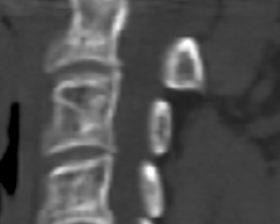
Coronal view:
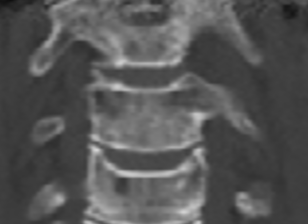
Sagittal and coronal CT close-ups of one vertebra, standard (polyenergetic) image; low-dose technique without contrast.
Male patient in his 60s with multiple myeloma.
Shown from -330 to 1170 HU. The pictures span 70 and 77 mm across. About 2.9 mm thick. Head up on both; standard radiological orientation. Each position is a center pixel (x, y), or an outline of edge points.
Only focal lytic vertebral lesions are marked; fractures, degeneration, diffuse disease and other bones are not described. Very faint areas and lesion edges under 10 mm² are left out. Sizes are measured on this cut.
Region: cervical spine.
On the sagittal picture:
- 5 by 3 mm osteolytic lesion, at center (75, 94).
- 6 by 4 mm osteolytic lesion, at center (97, 176).
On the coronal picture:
- Partly shown osteolytic lesion, at center (150, 12).
- 8 by 4 mm osteolytic lesion, at center (184, 97).
- 4 by 3 mm osteolytic lesion, at center (120, 185).
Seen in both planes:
Sagittal center (75, 94) matches coronal center (184, 97); AP 5 mm, transverse 7 mm, craniocaudal 4 mm.